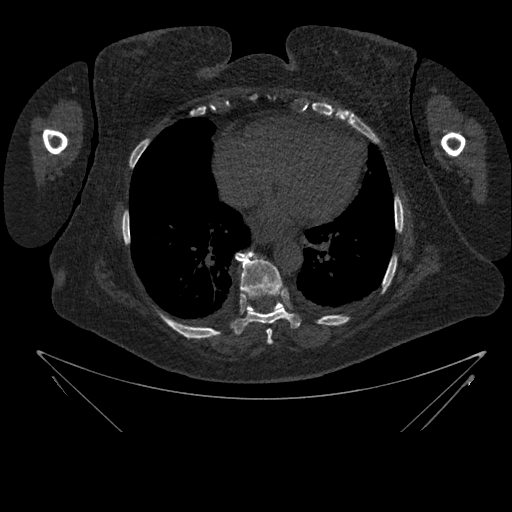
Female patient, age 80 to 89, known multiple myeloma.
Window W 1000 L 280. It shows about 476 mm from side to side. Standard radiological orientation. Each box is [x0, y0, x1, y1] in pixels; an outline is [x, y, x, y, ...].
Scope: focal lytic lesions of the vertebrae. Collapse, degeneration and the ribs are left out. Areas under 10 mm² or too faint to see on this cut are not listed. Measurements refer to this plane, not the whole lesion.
Transverse CT image of the body, conventional image; unenhanced low-dose dual-energy scan.
The slice lies in the thoracic spine.
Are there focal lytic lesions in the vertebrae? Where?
No lytic lesion was outlined on this cut.